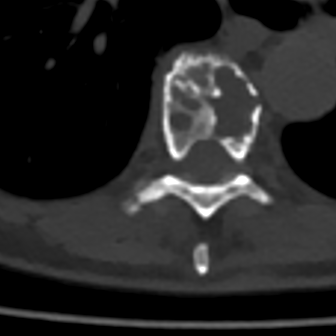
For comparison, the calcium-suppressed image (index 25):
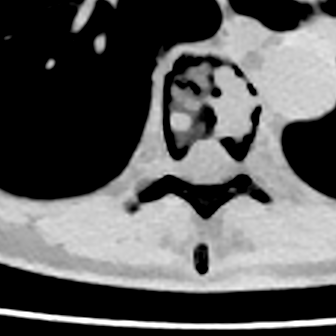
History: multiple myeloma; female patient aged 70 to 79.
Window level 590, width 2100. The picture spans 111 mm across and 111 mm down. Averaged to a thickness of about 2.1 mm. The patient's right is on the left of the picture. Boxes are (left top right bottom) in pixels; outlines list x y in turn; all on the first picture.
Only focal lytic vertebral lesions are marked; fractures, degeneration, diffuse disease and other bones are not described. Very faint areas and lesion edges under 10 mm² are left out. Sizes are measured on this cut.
First image: axial CT of the spine, zoomed in, monoenergetic 40 keV image; non-contrast, dual-layer spectral CT.
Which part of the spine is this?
Region: thoracic spine.
Levels in the slice: T6 and T7.
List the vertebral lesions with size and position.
- 25 x 17 mm lytic lesion, in 4 parts (size of the first), outline (221 66 227 66 237 78 242 78 246 83 246 91 257 99 249 114 252 125 238 139 215 133 217 117 206 99 218 98 222 94 214 81 214 71), (170 110 190 130), (173 87 198 109) and (191 69 207 86).